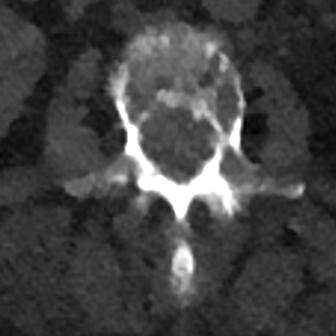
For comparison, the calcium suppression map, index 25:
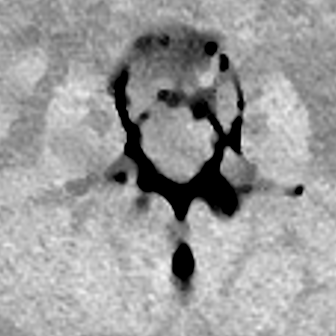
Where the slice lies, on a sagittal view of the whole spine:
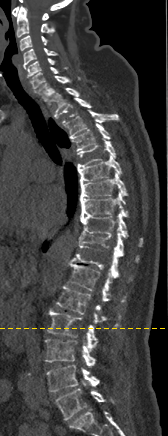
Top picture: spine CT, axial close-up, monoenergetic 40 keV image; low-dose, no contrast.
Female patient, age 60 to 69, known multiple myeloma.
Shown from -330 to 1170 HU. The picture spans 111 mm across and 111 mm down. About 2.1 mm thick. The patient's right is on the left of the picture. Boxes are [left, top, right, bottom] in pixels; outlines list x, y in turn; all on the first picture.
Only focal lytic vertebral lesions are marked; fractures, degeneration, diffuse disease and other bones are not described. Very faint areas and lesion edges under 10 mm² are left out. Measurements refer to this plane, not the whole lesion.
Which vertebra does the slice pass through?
The slice cuts parts of L1 and L2.
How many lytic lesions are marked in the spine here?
One osteolytic lesion.
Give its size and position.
- 32 by 14 mm osteolytic lesion, in 4 parts (size of the first), outline [129, 84, 135, 84, 140, 92, 153, 93, 157, 100, 167, 107, 180, 107, 189, 111, 197, 122, 205, 119, 212, 126, 212, 132, 205, 136, 191, 136, 188, 133, 147, 136, 143, 132, 143, 123, 151, 114, 143, 110, 136, 114, 135, 120, 131, 117], [217, 84, 236, 130], outline [215, 55, 218, 58, 217, 74, 209, 85, 201, 86, 199, 79, 210, 70, 211, 61] and [154, 78, 171, 89].